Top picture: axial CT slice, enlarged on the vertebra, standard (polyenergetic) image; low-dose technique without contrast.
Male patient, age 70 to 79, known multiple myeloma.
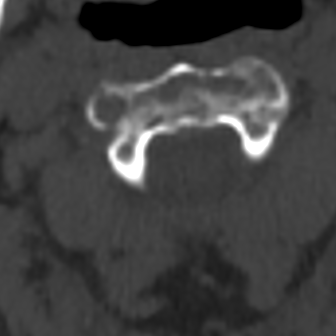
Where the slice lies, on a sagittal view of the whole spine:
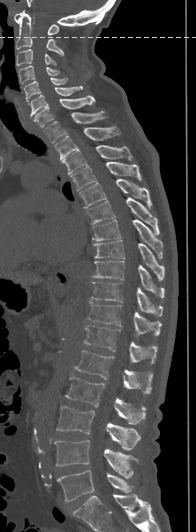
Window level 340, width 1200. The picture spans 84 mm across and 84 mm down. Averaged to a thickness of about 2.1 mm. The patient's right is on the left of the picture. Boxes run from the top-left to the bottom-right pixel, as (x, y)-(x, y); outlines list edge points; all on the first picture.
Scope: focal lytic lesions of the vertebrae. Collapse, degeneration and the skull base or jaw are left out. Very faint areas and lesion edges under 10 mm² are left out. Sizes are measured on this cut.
The slice passes through C2.
C2 lies at (85, 60)-(287, 183).
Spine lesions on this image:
Focal lytic lesion, 22 mm, at (159, 76)-(244, 98); mean about 60 HU.
Summary: one focal lytic lesion.